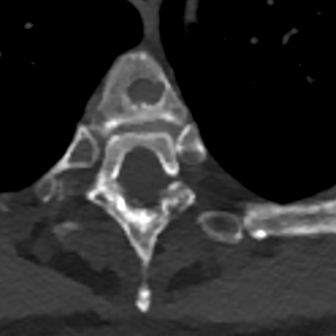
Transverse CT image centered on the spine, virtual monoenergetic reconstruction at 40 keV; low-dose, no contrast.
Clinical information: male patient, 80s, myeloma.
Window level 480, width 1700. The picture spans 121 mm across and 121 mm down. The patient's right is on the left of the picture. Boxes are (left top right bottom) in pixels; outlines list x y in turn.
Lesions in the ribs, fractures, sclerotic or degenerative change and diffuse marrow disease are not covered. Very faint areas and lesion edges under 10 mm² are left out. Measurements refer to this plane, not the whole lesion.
Region: thoracic spine.
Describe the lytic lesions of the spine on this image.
- 14 x 9 mm osteolytic lesion, at (127 78 164 102).